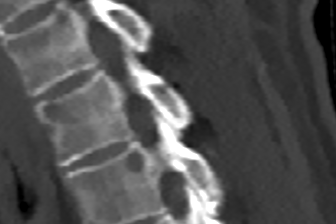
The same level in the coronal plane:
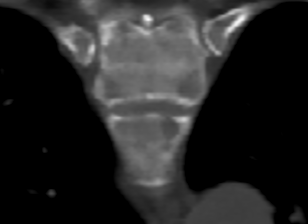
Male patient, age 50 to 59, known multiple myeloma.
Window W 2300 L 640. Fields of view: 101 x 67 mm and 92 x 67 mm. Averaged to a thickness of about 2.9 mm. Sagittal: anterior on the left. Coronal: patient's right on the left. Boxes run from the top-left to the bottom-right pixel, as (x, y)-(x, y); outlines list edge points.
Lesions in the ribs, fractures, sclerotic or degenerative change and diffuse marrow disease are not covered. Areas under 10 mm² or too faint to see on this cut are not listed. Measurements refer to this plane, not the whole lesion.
Two enlarged CT reformats of a vertebra, sagittal then coronal, monoenergetic 40 keV image; non-contrast, dual-layer spectral CT.
The pictures show the thoracic spine.
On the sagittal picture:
Lytic lesion, 4 mm, at (56, 14)-(69, 23).
Lytic lesion, 11 mm, at (44, 101)-(76, 123).
Lytic lesion, 6 mm, at (125, 152)-(143, 171).
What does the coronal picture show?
Lytic lesion, 6 mm, at (105, 81)-(120, 98).
Lytic lesion, 5 mm, at (179, 81)-(194, 94).
Lytic lesion, 7 mm, at (160, 117)-(178, 140).
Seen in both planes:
Sagittal (44, 101)-(76, 123) matches coronal (160, 117)-(178, 140); AP 10 mm, transverse 6 mm, craniocaudal 7 mm.